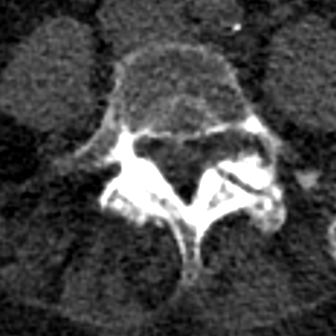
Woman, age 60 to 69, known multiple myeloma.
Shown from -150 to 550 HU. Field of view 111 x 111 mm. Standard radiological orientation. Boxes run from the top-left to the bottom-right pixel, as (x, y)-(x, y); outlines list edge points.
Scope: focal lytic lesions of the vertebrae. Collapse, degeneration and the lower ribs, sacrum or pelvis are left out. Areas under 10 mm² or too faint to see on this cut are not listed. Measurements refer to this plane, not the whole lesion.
Spine CT, axial close-up, standard (polyenergetic) image; unenhanced low-dose dual-energy scan.
Region: lumbar spine.
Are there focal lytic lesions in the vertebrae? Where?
| Finding | Size | Location |
|---|---|---|
| focal lytic lesion | 12 mm | (206, 85)-(237, 119) |